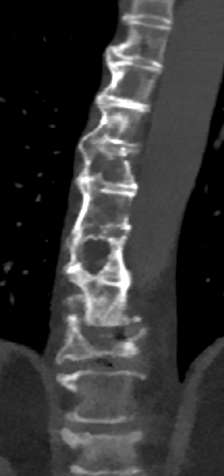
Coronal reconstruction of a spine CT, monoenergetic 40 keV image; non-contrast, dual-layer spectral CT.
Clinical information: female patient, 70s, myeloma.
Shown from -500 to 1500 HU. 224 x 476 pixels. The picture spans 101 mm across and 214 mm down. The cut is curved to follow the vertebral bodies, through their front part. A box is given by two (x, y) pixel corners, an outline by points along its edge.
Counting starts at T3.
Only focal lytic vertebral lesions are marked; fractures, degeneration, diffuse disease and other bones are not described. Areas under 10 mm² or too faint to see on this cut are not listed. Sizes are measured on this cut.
Levels shown: T3 to L1.
Vertebrae:
T3: (125, 0)-(173, 22)
T4: (111, 21)-(169, 65)
T5: (100, 60)-(159, 101)
T6: (80, 96)-(147, 146)
T7: (79, 146)-(136, 189)
T8: (73, 183)-(134, 235)
T9: (66, 229)-(129, 278)
T10: (67, 276)-(138, 326)
T11: (56, 316)-(142, 361)
T12: (57, 370)-(144, 423)
L1: (60, 429)-(140, 474)
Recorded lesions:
- 9 mm osteolytic lesion, at (139, 39)-(155, 56).
- 13 mm osteolytic lesion, at (118, 71)-(140, 96).
- 16 mm osteolytic lesion, at (90, 154)-(123, 179).
- 14 mm osteolytic lesion, in 3 parts (size of the first), (83, 239)-(109, 270), outline (101, 195) (107, 195) (109, 201) (117, 203) (117, 209) (122, 209) (122, 211) (116, 213) (114, 220) (110, 220) (108, 214) (100, 210) (94, 203) (96, 198) and (105, 229)-(126, 237).
- 14 mm osteolytic lesion, at (84, 334)-(115, 349).
- 6 mm osteolytic lesion, at (112, 462)-(123, 469).